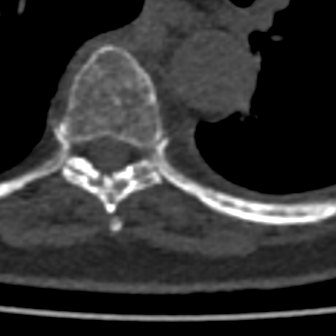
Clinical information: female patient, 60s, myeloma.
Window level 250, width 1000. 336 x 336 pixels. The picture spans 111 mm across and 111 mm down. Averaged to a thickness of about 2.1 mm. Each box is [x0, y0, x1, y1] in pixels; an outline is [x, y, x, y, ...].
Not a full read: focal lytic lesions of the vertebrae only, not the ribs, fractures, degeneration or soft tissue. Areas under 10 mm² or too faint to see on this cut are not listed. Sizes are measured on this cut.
Axial CT slice, enlarged on the vertebra, conventional image; low-dose technique without contrast.
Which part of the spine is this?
The slice lies in the thoracic spine.
The vertebra's cross-section is at [60, 47, 161, 212].
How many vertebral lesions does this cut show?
One focal lytic lesion.
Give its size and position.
8 x 7 mm focal lytic lesion, at [119, 88, 141, 110].